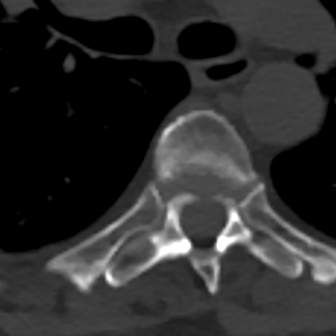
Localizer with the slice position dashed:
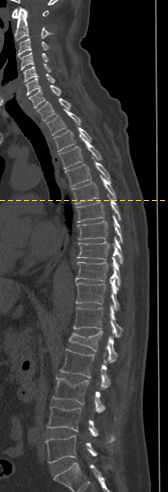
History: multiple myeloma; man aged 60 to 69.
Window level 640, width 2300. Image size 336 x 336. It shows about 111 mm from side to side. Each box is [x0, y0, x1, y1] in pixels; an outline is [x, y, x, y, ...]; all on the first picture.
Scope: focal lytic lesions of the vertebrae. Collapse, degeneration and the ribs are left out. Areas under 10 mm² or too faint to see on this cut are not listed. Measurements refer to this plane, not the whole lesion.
First image: axial CT slice, enlarged on the vertebra, monoenergetic 40 keV image; non-contrast, dual-layer spectral CT.
The slice cuts parts of T6 and T7.
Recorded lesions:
- Focal osteolytic lesion, 14 by 6 mm, at [185, 116, 225, 136].